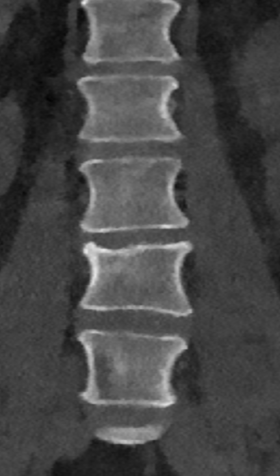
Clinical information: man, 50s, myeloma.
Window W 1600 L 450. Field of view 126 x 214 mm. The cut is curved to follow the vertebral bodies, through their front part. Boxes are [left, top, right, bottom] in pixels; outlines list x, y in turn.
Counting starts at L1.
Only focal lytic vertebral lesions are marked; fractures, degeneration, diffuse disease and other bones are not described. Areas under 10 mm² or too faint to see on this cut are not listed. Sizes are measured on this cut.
Spine CT, coronal reformat, monoenergetic 40 keV image; low-dose technique without contrast.
The image shows L1 to L5.
Vertebrae:
L1: [81, 0, 180, 61]; L2: [78, 76, 180, 141]; L3: [81, 158, 187, 231]; L4: [81, 242, 191, 315]; L5: [79, 331, 187, 405]
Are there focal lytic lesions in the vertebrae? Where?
| Finding | Size | Location |
|---|---|---|
| lytic lesion | 21 mm | [94, 354, 113, 399] |